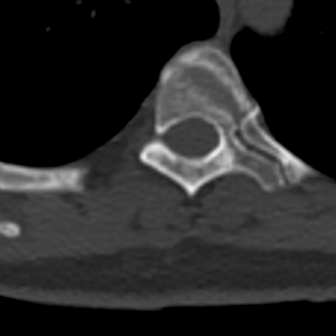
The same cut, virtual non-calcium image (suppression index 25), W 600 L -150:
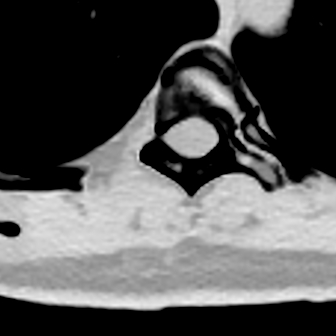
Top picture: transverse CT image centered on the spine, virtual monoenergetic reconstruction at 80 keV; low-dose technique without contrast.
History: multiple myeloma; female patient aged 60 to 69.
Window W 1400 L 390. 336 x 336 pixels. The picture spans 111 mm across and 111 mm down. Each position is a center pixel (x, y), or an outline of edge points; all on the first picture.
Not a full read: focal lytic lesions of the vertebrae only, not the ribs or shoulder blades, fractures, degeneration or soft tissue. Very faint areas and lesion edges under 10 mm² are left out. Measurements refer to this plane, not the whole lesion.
The slice lies in the thoracic spine.
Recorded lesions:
No focal lytic lesion is marked on this image.